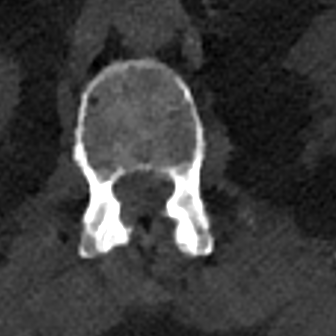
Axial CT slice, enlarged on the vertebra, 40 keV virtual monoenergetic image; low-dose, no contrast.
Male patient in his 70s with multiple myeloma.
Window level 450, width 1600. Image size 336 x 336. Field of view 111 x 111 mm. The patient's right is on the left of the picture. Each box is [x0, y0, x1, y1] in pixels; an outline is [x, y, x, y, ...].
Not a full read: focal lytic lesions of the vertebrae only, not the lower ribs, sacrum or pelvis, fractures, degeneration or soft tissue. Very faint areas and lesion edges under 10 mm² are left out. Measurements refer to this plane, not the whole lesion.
The slice lies in the thoracic and lumbar spine.
Spine lesions on this image:
No lytic lesion was outlined on this cut.